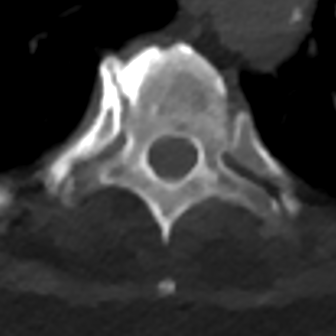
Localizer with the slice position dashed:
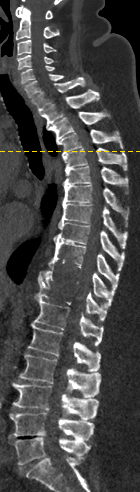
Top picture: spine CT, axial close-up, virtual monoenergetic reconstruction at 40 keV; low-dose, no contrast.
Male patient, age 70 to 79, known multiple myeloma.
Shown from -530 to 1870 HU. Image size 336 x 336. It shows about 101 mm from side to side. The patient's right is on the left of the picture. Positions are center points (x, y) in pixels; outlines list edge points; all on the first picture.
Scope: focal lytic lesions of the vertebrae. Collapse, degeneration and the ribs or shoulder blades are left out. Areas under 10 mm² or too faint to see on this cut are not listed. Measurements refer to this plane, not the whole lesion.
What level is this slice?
Levels in the slice: T3 and T4.
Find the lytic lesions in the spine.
No lytic lesion is recorded on this cut.